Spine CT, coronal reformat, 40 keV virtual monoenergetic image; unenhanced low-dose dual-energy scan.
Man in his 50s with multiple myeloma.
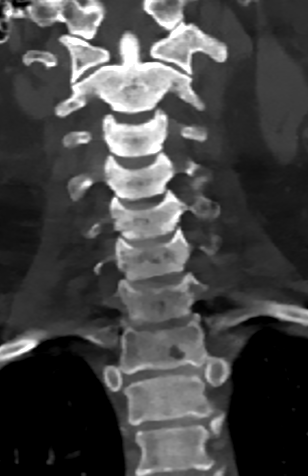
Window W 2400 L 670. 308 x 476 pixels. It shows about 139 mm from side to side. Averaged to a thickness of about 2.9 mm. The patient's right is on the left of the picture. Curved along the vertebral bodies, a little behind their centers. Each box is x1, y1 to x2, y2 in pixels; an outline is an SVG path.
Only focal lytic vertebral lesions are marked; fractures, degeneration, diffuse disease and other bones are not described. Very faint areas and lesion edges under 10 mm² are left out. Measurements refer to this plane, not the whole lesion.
The image shows C1 to T3.
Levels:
C1: x1=23 y1=23 x2=226 y2=81; C2: x1=55 y1=34 x2=202 y2=116; C3: x1=64 y1=110 x2=206 y2=156; C4: x1=68 y1=154 x2=197 y2=199; C5: x1=88 y1=190 x2=219 y2=239; C6: x1=94 y1=229 x2=217 y2=280; C7: x1=114 y1=274 x2=208 y2=322; T1: x1=120 y1=316 x2=206 y2=373; T2: x1=125 y1=376 x2=212 y2=424; T3: x1=135 y1=426 x2=213 y2=475
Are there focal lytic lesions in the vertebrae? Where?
1.2 x 0.5 cm focal osteolytic lesion, at x1=125 y1=332 x2=136 y2=357. 0.8 x 0.5 cm focal osteolytic lesion, at x1=169 y1=345 x2=184 y2=359.
Total: two focal osteolytic lesions. Largest: 1.2 x 0.5 cm.